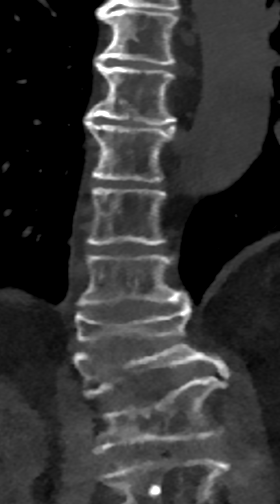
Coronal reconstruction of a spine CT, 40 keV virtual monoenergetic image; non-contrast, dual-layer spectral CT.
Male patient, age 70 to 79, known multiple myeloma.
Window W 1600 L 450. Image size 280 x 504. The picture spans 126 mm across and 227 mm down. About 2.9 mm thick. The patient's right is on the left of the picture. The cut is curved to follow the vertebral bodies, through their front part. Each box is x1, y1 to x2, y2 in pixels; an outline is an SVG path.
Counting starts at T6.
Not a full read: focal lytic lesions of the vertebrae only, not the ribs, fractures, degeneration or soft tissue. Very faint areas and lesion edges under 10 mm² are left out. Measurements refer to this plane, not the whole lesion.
The image shows T6 to L3.
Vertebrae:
T6: x1=99 y1=0 x2=178 y2=11
T7: x1=98 y1=10 x2=178 y2=63
T8: x1=88 y1=64 x2=173 y2=123
T9: x1=88 y1=123 x2=173 y2=181
T10: x1=88 y1=189 x2=165 y2=244
T11: x1=79 y1=254 x2=185 y2=304
T12: x1=75 y1=300 x2=191 y2=340
L1: x1=73 y1=344 x2=228 y2=395
L2: x1=94 y1=377 x2=225 y2=452
L3: x1=105 y1=460 x2=228 y2=503
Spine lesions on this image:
- 20 mm lytic lesion, outline M140 16L154 18L157 22L158 31L154 35L157 40L154 43L159 45L162 51L158 56L143 52H129L127 41L130 39L136 42L139 40L136 35L138 29L135 18Z.
- 18 mm lytic lesion, outline M139 77H141V79L134 91V98L138 103L144 98L149 100V107L144 113H141L126 100L118 98V88L128 78Z.
- 17 mm lytic lesion, outline M137 137H140L147 144L149 151L147 162L148 171L143 173H134L131 170H125L120 166L121 158L118 149L122 144H129Z.
- 8 mm lytic lesion, at x1=98 y1=217 x2=106 y2=235.
- 22 mm lytic lesion, outline M125 194L135 195L142 201L146 197L149 198V211L146 214L145 222L139 227L138 235L133 232L118 234L114 231L113 215L120 212L118 209L122 204V197Z.
- 4 mm lytic lesion, at x1=97 y1=280 x2=104 y2=287.
- 10 mm lytic lesion, in 2 parts (size of the first), x1=139 y1=272 x2=154 y2=293 and x1=117 y1=272 x2=127 y2=285.
- 8 mm lytic lesion, at x1=82 y1=323 x2=99 y2=333.
- 5 mm lytic lesion, at x1=88 y1=381 x2=98 y2=387.
- 24 mm lytic lesion, outline M180 409L183 410L188 424L183 429L173 433L167 430L160 433L159 430L162 428L160 426H153L152 428L155 430H140V427L135 422V419L138 416L149 418L151 413L154 412L162 413L163 424L168 425L172 417Z.
- Partly shown lytic lesion, in 3 parts, outline M174 469L178 471V489L173 496V503H163L161 497L163 488L161 483L164 474Z, x1=185 y1=467 x2=206 y2=485 and x1=137 y1=495 x2=149 y2=503.